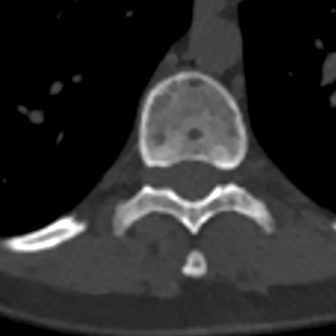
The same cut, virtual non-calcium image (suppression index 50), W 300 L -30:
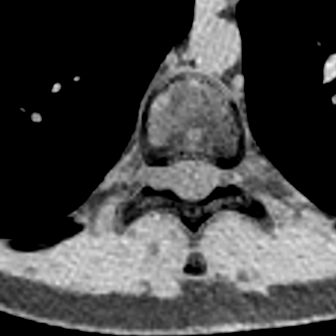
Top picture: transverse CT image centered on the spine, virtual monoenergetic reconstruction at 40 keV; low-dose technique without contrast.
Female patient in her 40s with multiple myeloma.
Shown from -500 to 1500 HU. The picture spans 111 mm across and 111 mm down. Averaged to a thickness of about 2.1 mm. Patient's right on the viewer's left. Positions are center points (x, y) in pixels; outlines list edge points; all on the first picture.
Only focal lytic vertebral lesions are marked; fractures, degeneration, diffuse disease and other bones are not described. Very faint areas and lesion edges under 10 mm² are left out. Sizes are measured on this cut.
Region: thoracic spine.
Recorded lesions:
4 mm focal lytic lesion, at center (159, 137). Focal lytic lesion, 6 mm, at center (194, 133).
Summary: two focal lytic lesions. The largest measures 6 mm.